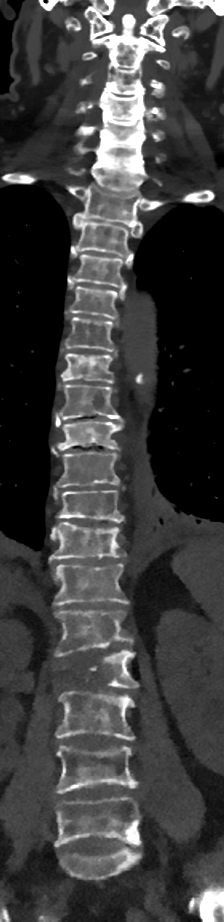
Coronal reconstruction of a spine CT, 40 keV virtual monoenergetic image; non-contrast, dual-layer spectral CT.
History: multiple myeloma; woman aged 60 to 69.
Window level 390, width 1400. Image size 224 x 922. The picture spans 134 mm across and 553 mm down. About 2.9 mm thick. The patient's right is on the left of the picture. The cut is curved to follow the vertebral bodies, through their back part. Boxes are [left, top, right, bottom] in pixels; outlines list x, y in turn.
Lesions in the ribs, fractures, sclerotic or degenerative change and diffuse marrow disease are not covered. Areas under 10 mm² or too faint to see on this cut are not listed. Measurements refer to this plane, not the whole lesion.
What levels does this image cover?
The image shows C1 to L5.
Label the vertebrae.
C1: [66, 7, 188, 45]
C2: [84, 14, 169, 68]
C3: [80, 65, 164, 93]
C4: [77, 89, 164, 119]
C5: [77, 114, 164, 143]
C6: [76, 133, 164, 165]
C7: [67, 160, 161, 191]
T1: [83, 185, 138, 224]
T2: [77, 221, 127, 255]
T3: [74, 254, 123, 286]
T4: [69, 287, 116, 318]
T5: [65, 318, 113, 350]
T6: [61, 354, 113, 382]
T7: [60, 385, 118, 418]
T8: [59, 421, 117, 448]
T9: [58, 452, 119, 486]
T10: [58, 490, 123, 521]
T11: [50, 523, 124, 558]
T12: [53, 564, 127, 604]
L1: [55, 611, 131, 655]
L2: [92, 651, 137, 688]
L3: [55, 692, 134, 739]
L4: [56, 747, 137, 792]
L5: [55, 798, 140, 845]
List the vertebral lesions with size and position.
Osteolytic lesion, 6 x 5 mm, at [124, 76, 132, 83].
Osteolytic lesion, 10 x 5 mm, at [104, 265, 113, 280].
Osteolytic lesion, 11 x 6 mm, at [94, 366, 109, 376].
Osteolytic lesion, 10 x 8 mm, at [92, 393, 104, 407].
Osteolytic lesion, 5 x 4 mm, at [107, 495, 113, 503].
Osteolytic lesion, 11 x 9 mm, at [69, 695, 84, 710].
Osteolytic lesion, 10 x 6 mm, at [115, 759, 124, 774].
Osteolytic lesion, 10 x 7 mm, at [64, 822, 79, 833].
Osteolytic lesion, 12 x 8 mm, at [119, 802, 132, 821].